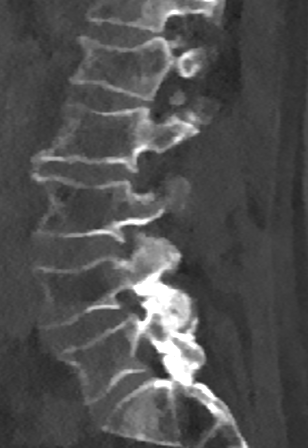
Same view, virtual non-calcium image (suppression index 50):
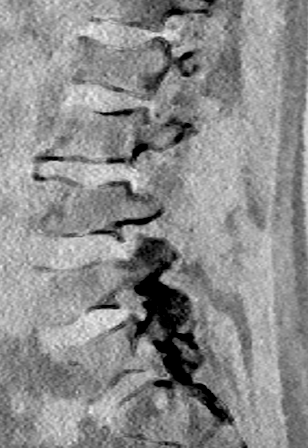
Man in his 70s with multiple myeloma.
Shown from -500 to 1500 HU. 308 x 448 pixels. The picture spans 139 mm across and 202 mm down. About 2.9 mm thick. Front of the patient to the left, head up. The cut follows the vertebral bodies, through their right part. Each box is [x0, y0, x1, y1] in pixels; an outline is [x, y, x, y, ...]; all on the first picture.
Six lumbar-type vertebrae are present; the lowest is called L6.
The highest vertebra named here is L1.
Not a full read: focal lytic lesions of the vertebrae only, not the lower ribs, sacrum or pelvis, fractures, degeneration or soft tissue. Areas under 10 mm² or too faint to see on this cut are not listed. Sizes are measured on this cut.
First image: sagittal CT reformat of the spine, virtual monoenergetic reconstruction at 40 keV; non-contrast, dual-layer spectral CT.
Vertebrae in view: L1 to L6.
Spine lesions on this image:
[{"label": "lytic lesion", "size": "6 mm", "location": "[101, 6, 111, 17]"},
{"label": "lytic lesion", "size": "10 mm", "location": "[117, 53, 132, 70]"},
{"label": "lytic lesion", "size": "9 mm", "location": "[152, 50, 164, 70]"},
{"label": "lytic lesion", "size": "30 mm", "location": "seen as 2 separate areas, of which the first was measured, outline [62, 185, 75, 192, 82, 189, 87, 194, 107, 200, 110, 209, 117, 217, 112, 217, 99, 228, 72, 231, 73, 224, 62, 209, 66, 204, 57, 196, 57, 189] and [48, 215, 60, 228]"},
{"label": "lytic lesion", "size": "32 mm", "location": "outline [104, 262, 110, 263, 110, 267, 118, 273, 118, 277, 108, 281, 110, 287, 100, 297, 92, 301, 81, 301, 78, 298, 68, 304, 63, 304, 61, 301, 55, 303, 50, 294, 51, 277, 56, 275, 58, 280, 65, 275, 76, 277, 83, 271, 93, 269]"}]